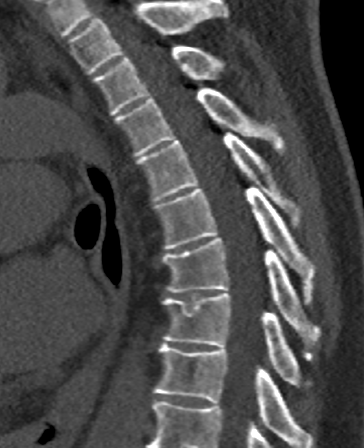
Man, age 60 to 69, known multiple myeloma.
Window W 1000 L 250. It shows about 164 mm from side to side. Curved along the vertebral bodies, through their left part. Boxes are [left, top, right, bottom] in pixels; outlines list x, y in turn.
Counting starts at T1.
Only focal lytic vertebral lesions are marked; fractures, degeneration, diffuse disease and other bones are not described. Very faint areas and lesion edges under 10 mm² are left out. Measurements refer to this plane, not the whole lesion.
Sagittal reconstruction of a spine CT, standard (polyenergetic) image; non-contrast, dual-layer spectral CT.
The image shows T1 to T10.
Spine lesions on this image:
10 x 4 mm focal osteolytic lesion, at [187, 361, 195, 382].